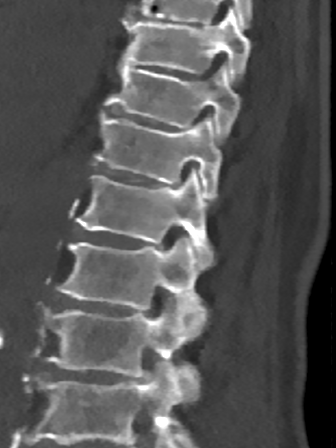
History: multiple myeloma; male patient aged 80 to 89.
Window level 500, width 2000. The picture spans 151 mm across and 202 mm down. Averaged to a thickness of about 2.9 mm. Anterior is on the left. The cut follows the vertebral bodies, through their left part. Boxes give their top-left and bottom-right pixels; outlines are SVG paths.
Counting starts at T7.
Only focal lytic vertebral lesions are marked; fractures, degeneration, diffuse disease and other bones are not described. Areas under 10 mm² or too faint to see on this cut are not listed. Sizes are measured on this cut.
Sagittal reconstruction of a spine CT, monoenergetic 40 keV image; unenhanced low-dose dual-energy scan.
Levels shown: T7 to L3.
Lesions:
| Finding | Size | Location |
|---|---|---|
| osteolytic lesion | partly shown | x1=151 y1=0 x2=158 y2=12 |